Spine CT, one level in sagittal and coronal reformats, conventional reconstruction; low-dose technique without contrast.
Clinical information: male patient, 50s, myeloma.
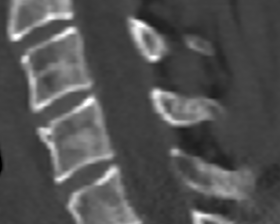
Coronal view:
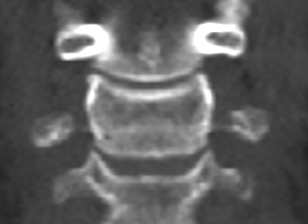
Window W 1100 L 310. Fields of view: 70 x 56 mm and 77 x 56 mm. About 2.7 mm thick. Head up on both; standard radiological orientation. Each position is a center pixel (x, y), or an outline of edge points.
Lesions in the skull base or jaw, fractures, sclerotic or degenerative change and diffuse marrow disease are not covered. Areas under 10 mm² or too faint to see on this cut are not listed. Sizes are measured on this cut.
The pictures show the cervical spine.
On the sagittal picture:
No lytic lesion is recorded on this cut.
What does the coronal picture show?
No lytic lesion was outlined on this cut.